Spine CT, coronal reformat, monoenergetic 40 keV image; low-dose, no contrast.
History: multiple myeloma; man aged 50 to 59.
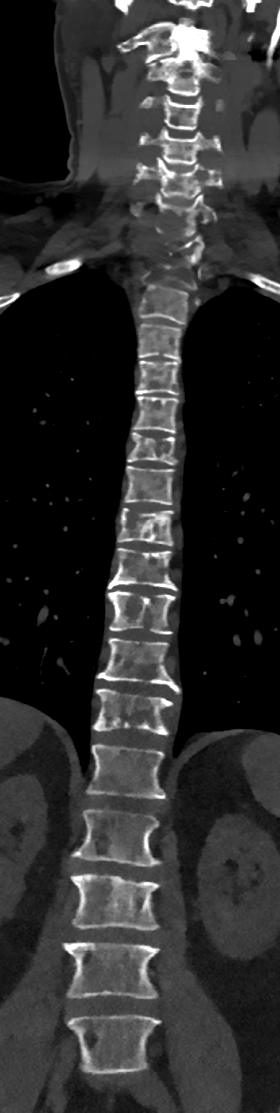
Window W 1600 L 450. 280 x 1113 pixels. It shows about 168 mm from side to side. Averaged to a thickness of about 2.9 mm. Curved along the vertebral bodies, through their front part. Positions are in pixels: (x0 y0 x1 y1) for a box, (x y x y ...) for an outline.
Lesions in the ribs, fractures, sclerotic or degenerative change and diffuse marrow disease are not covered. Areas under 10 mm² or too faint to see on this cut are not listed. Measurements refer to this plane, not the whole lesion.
Levels shown: C1 to L5.
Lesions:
Focal lytic lesion, 10 mm, seen as 2 separate areas, of which the first was measured, (177 61 190 70) and (179 71 193 77).
Focal lytic lesion, 9 mm, at (170 113 181 124).
Focal lytic lesion, 7 mm, at (170 181 181 189).
Focal lytic lesion, 12 mm, at (189 171 207 182).
Focal lytic lesion, 67 mm, seen as 4 separate areas, of which the first was measured, outline (164 210 171 210 178 216 183 210 188 225 182 230 183 236 197 235 181 246 166 242 164 244 174 250 192 249 192 253 174 260 173 264 155 265 169 271 183 266 194 272 195 279 188 283 164 273 146 280 152 268 144 269 137 274 146 286 143 292 148 294 148 299 143 297 135 310 131 305 133 291 123 285 123 280 132 272 118 265 124 262 119 253 145 229 145 224 165 213), (187 295 197 320), (166 281 190 291) and (146 306 153 312).
Focal lytic lesion, 10 mm, seen as 3 separate areas, of which the first was measured, (149 381 165 389), (148 369 161 376) and (165 372 171 379).
Focal lytic lesion, 6 mm, at (151 401 160 409).
Focal lytic lesion, 7 mm, at (136 452 146 456).
Focal lytic lesion, 11 mm, at (154 441 169 455).
Focal lytic lesion, 7 mm, at (136 490 145 499).
Focal lytic lesion, 16 mm, seen as 2 separate areas, of which the first was measured, (126 510 146 536) and (153 524 158 532).
Focal lytic lesion, 13 mm, seen as 4 separate areas, of which the first was measured, (123 553 141 567), (128 571 149 582), (157 567 164 575) and (149 558 156 564).
Focal lytic lesion, 16 mm, seen as 3 separate areas, of which the first was measured, (125 597 142 621), (143 608 152 629) and (151 598 158 603).
Focal lytic lesion, 5 mm, at (114 655 120 662).
Focal lytic lesion, 15 mm, seen as 2 separate areas, of which the first was measured, (136 664 156 679) and (123 657 133 672).
Focal lytic lesion, 28 mm, outline (121 696 123 696 124 699 129 700 124 707 124 711 129 716 134 709 133 705 138 697 149 700 149 703 141 703 138 705 137 709 148 710 151 707 151 714 155 722 154 725 152 726 147 721 144 721 140 724 131 726 127 720 125 720 123 724 120 724 121 719 119 715 121 711 121 704 116 700 120 700 122 698).
Focal lytic lesion, 20 mm, at (92 822 110 854).
Focal lytic lesion, 5 mm, at (138 899 142 906).
Focal lytic lesion, 16 mm, at (84 1023 100 1049).